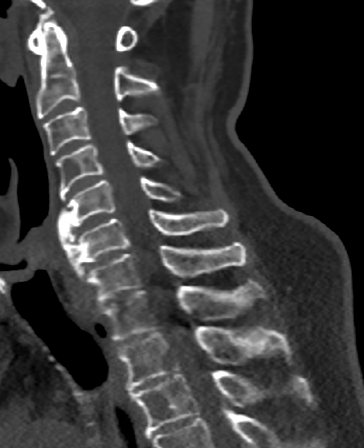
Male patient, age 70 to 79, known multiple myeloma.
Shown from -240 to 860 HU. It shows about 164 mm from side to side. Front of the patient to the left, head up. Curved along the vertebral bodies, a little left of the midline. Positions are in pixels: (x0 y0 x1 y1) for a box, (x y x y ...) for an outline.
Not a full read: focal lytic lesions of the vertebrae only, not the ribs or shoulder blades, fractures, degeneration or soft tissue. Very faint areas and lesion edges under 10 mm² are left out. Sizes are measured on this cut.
Sagittal reconstruction of a spine CT, conventional image; low-dose technique without contrast.
Vertebrae in view: C1 to T4.
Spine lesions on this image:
[{"label": "osteolytic lesion", "size": "0.5 x 0.4 cm", "location": "(46 78 56 86)"},
{"label": "osteolytic lesion", "size": "1.1 x 0.7 cm", "location": "(63 158 79 181)", "density": "attenuation near 60 HU"},
{"label": "osteolytic lesion", "size": "1.1 x 0.4 cm", "location": "(122 264 136 285)"},
{"label": "osteolytic lesion", "size": "0.9 x 0.4 cm", "location": "(117 301 127 319)"},
{"label": "osteolytic lesion", "size": "0.8 x 0.5 cm", "location": "(161 354 173 370)"},
{"label": "osteolytic lesion", "size": "1.4 x 0.9 cm", "location": "outline (151 393 159 393 166 399 166 405 172 412 170 417 159 420 150 413 150 407 147 404 146 399)", "density": "attenuation near 60 HU"},
{"label": "osteolytic lesion", "size": "0.7 x 0.5 cm", "location": "(169 383 182 396)"},
{"label": "osteolytic lesion", "size": "partly visible", "location": "(159 436 184 447)", "density": "attenuation near 90 HU"}]